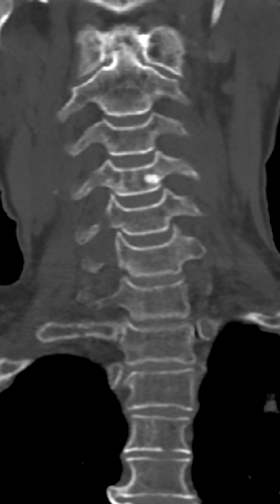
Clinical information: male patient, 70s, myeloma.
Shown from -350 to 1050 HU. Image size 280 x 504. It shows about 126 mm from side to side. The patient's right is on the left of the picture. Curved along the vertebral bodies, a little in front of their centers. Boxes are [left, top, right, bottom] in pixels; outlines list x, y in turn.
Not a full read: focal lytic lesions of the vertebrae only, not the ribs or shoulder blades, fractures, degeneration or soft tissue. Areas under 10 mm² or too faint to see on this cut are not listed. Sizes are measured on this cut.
Coronal reconstruction of a spine CT, conventional image; unenhanced low-dose dual-energy scan.
Vertebrae in view: C1 to T4.
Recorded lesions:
5 mm lytic lesion, at [101, 83, 109, 91]. 12 mm lytic lesion, in 2 parts (size of the first), [113, 88, 139, 96] and [115, 75, 139, 84]. Lytic lesion, 4 mm, at [111, 131, 118, 140]. Lytic lesion, 9 mm, at [161, 431, 177, 449].
Summary: four lytic lesions. Largest: 12 mm.